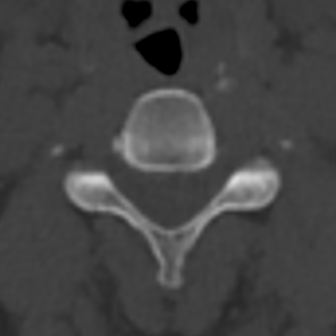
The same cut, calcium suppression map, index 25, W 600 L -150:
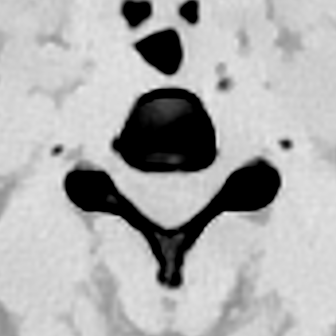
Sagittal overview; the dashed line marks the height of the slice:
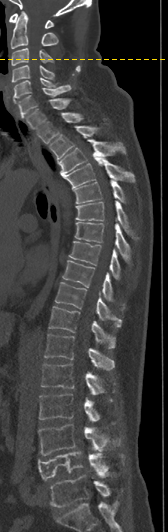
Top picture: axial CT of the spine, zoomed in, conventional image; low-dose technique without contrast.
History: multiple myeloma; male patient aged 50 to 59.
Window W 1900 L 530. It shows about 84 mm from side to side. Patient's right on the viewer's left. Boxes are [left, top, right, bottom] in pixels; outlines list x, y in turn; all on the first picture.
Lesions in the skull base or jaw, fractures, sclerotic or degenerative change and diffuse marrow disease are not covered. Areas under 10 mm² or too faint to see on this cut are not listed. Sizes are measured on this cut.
The slice passes through C3.
C3 lies at [63, 90, 277, 288].
Spine lesions on this image:
No focal lytic lesion is marked on this image.